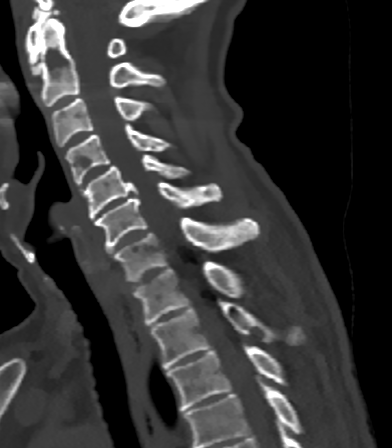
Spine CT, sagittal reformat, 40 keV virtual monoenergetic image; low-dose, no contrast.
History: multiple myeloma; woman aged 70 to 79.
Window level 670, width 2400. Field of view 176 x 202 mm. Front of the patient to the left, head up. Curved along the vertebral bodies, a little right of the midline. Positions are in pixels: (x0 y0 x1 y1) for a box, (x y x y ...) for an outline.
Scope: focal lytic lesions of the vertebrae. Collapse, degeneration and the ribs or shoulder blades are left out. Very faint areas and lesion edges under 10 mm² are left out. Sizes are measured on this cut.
The image shows C1 to T5.
Recorded lesions:
14 x 10 mm osteolytic lesion, outline (48 49 57 50 68 62 68 65 57 67 53 71 59 75 58 77 54 77 50 73 45 61 45 55). 8 x 6 mm osteolytic lesion, at (74 155 90 167). Osteolytic lesion, 4 x 3 mm, at (230 308 237 317). Osteolytic lesion, 6 x 3 mm, at (199 435 211 441).
Total: four osteolytic lesions. Largest: 14 x 10 mm.